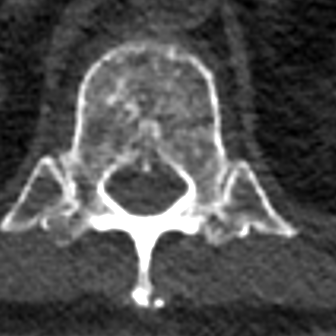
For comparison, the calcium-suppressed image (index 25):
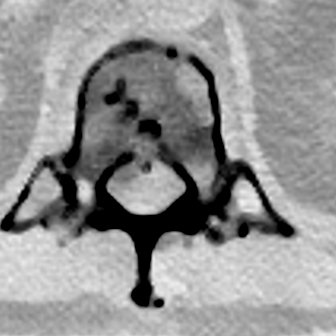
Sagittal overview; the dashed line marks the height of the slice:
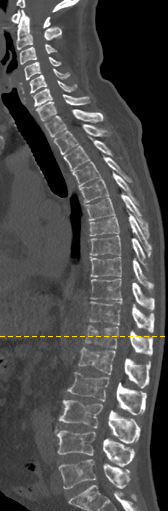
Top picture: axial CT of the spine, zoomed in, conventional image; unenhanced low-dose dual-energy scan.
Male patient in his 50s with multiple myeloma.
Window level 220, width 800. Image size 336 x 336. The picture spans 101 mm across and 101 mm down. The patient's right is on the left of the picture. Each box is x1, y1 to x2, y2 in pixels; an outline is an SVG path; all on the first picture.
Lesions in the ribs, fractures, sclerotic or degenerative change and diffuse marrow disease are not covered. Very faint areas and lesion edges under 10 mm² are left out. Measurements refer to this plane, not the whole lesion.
The slice passes through T12.
The vertebra's cross-section is at x1=43 y1=41 x2=245 y2=303.
Findings:
Osteolytic lesion, 16 x 7 mm, seen as 2 separate areas, of which the first was measured, outline M119 101L122 107L110 118L109 130L103 134L102 141L97 145L86 144L85 128L88 122L103 116L108 108L114 107Z and x1=78 y1=182 x2=90 y2=201.
Osteolytic lesion, 24 x 14 mm, outline M188 63L207 86L210 121L192 129H172L169 137L165 138L161 118L167 117L171 123H181L185 117L205 115V109L192 89L178 81L184 66Z.